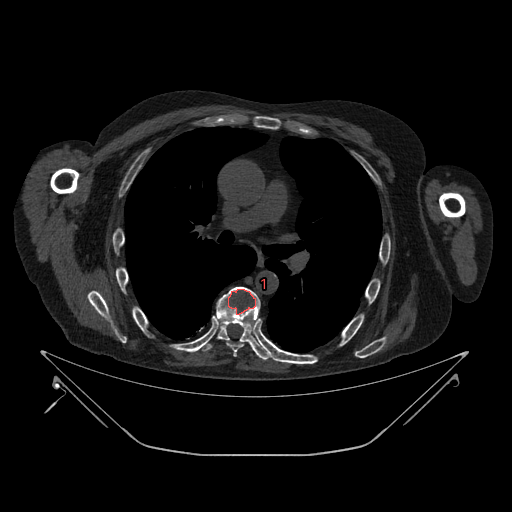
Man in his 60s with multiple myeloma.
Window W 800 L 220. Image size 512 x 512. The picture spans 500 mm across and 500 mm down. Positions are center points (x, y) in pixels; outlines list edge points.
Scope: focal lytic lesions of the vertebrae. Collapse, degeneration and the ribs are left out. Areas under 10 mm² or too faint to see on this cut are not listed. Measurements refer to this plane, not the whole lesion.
CT, axial slice, full field of view, conventional reconstruction; non-contrast, dual-layer spectral CT.
The slice lies in the thoracic spine.
Levels in the slice: T7 and T8.
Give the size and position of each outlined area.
1. 2.6 x 2.2 cm focal lytic lesion, outline (238, 290) (248, 292) (254, 299) (254, 305) (252, 307) (248, 306) (247, 308) (237, 313) (237, 308) (235, 306) (232, 307) (229, 305) (229, 298) (232, 292) (236, 293); about 30 HU inside.